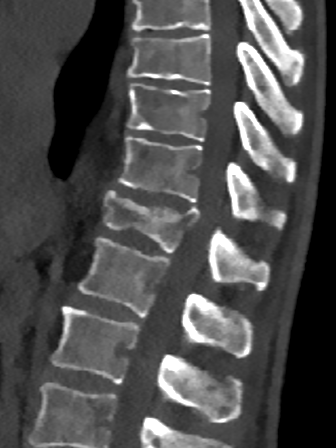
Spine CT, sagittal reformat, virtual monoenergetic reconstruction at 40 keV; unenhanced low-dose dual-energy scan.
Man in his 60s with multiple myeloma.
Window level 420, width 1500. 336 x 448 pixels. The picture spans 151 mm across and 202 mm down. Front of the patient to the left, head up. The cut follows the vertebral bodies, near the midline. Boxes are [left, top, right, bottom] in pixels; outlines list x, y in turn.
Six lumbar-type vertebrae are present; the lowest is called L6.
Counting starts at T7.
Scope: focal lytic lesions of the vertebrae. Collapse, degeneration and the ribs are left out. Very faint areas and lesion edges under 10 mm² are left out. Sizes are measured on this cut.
The image shows T7 to L3.
Levels:
T7: [267, 0, 301, 29]
T8: [132, 0, 303, 83]
T9: [128, 34, 301, 134]
T10: [128, 84, 294, 181]
T11: [120, 137, 284, 226]
T12: [103, 191, 269, 289]
L1: [79, 238, 252, 356]
L2: [52, 307, 239, 423]
L3: [29, 384, 230, 447]
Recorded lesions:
| Finding | Size | Location |
|---|---|---|
| lytic lesion | 6 x 4 mm | [139, 147, 148, 158] |